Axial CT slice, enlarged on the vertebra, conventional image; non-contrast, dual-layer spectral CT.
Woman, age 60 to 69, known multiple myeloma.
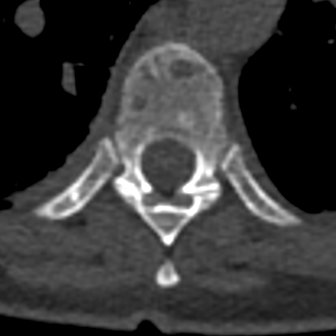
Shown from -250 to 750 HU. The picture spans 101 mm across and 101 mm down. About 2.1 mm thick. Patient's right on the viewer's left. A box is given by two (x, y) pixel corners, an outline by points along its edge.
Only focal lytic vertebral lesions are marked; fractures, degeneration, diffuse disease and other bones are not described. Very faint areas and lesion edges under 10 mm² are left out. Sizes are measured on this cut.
The slice lies in the thoracic spine.
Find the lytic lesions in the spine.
Focal osteolytic lesion, 8 x 6 mm, at (171, 60)-(195, 78).
In all, one focal osteolytic lesion on this image.